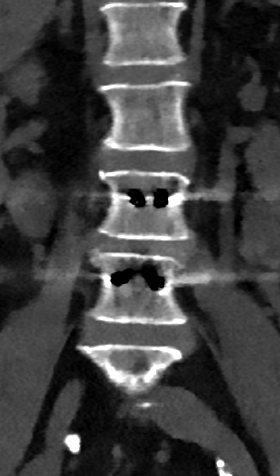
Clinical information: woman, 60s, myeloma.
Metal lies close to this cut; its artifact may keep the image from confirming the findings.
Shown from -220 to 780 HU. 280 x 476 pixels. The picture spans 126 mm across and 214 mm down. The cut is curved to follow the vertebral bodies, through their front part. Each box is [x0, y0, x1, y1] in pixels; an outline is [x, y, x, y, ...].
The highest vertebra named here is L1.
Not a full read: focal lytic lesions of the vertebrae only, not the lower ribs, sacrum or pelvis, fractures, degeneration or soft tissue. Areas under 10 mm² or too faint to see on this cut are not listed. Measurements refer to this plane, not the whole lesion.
Spine CT, coronal reformat, 40 keV virtual monoenergetic image; low-dose, no contrast.
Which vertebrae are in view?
Vertebrae in view: L1 to L5.
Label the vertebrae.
L1: [101, 3, 185, 64]
L2: [101, 82, 187, 150]
L3: [99, 171, 188, 238]
L4: [91, 253, 185, 324]
L5: [84, 345, 179, 389]
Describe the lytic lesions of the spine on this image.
Focal lytic lesion, 10 mm, at [147, 99, 160, 120].
Focal lytic lesion, 10 mm, at [129, 357, 148, 373].